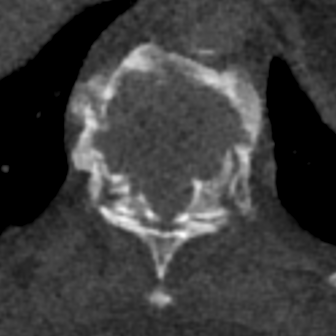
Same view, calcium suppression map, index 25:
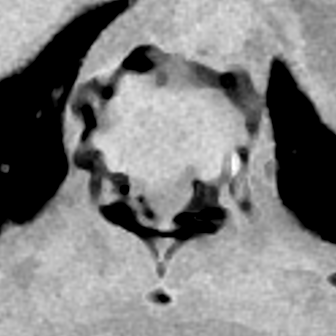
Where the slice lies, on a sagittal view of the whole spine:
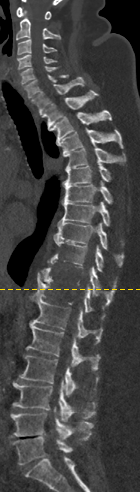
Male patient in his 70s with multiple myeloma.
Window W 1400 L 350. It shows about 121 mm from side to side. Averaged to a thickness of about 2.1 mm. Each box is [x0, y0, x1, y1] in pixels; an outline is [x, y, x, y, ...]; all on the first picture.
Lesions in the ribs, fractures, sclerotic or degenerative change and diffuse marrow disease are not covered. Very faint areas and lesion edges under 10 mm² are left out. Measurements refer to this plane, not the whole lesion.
Top picture: transverse CT image centered on the spine, conventional image; low-dose technique without contrast.
Levels in the slice: T10 and T11.
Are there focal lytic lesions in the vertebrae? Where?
Focal osteolytic lesion, 49 x 35 mm, outline [127, 75, 133, 83, 125, 89, 138, 107, 154, 106, 164, 91, 173, 99, 184, 94, 186, 100, 179, 104, 183, 111, 191, 103, 200, 105, 207, 128, 214, 112, 222, 113, 228, 143, 217, 155, 220, 167, 212, 176, 201, 177, 193, 163, 150, 163, 139, 173, 110, 168, 93, 137, 126, 124, 119, 109, 108, 114, 107, 108, 120, 95].
Total: one focal osteolytic lesion.